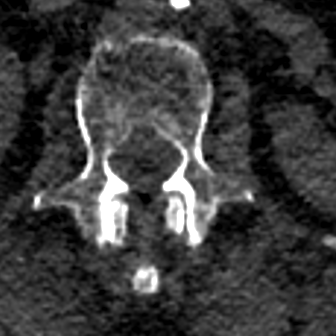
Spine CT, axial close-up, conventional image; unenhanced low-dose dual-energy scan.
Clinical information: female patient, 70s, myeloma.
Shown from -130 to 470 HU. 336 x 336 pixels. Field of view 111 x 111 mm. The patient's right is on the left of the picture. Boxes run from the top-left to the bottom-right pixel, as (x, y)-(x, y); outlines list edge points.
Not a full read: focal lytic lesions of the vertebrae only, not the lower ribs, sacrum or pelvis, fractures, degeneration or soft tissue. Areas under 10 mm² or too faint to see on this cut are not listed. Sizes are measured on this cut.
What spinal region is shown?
Thoracic and lumbar spine.
The vertebra's cross-section is at (34, 35)-(250, 245).
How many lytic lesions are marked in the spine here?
One focal lytic lesion.
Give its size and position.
Focal lytic lesion, 7 by 3 mm, at (99, 70)-(118, 81).